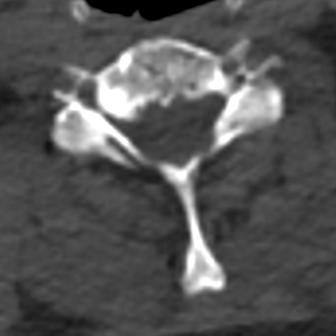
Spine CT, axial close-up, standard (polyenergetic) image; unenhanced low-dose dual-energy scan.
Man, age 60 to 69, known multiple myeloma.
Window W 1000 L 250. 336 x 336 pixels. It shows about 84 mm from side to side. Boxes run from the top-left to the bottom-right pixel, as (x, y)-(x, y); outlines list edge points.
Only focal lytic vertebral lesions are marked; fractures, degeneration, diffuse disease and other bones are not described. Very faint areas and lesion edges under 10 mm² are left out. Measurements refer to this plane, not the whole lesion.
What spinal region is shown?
Region: cervical spine.
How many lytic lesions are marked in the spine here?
No lytic lesion was outlined on this cut.